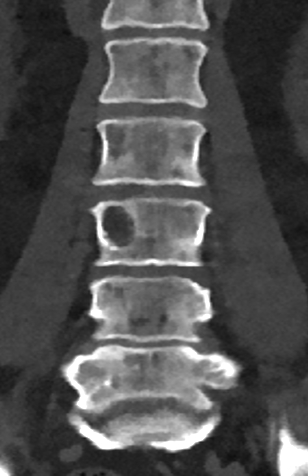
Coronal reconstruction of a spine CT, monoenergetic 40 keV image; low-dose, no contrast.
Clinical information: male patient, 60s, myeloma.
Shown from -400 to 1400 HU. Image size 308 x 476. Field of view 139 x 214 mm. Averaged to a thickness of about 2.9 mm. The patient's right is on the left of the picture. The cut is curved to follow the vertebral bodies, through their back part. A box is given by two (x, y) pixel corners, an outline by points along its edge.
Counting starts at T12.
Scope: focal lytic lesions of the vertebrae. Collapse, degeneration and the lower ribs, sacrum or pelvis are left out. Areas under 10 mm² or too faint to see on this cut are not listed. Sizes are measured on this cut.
Vertebrae in view: T12 to L5.
Spine lesions on this image:
19 x 13 mm focal lytic lesion, at (104, 207)-(133, 246). Focal lytic lesion, 5 x 4 mm, at (114, 288)-(122, 297). Focal lytic lesion, 8 x 3 mm, at (132, 318)-(149, 325).
In all, three focal lytic lesions on this image. The largest measures 19 x 13 mm.